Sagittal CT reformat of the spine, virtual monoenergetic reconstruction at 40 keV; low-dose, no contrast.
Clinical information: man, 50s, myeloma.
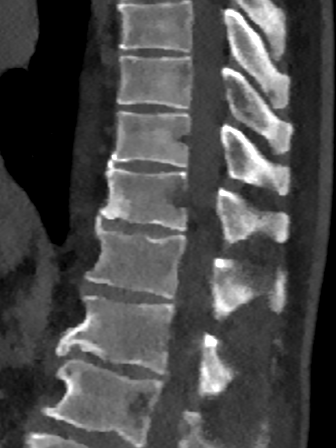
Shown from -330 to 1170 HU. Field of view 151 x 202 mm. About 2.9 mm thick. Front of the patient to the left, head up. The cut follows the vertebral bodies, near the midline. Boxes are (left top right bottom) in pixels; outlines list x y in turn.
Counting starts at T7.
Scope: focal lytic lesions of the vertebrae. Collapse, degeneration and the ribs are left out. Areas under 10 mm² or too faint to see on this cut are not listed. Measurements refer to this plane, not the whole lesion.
Vertebrae in view: T7 to L3.
Recorded lesions:
12 x 6 mm lytic lesion, at (227 82 245 103).